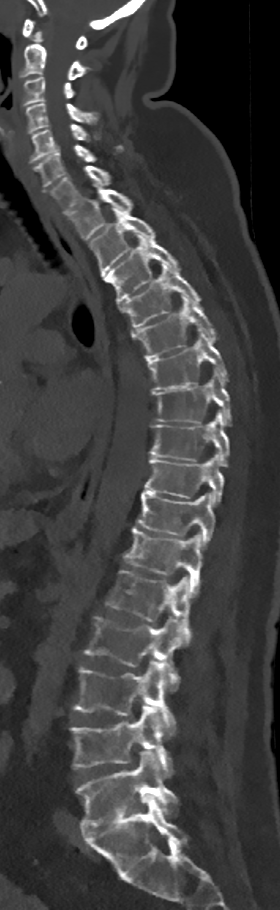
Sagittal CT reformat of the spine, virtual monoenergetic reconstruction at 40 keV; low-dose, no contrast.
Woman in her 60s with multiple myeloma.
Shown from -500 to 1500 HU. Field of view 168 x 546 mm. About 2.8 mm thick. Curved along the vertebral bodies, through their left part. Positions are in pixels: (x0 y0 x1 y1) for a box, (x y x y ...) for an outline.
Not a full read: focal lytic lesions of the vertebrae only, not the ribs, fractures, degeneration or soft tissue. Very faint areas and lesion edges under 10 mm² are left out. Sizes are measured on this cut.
Levels shown: C1 to L5.
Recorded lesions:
Focal osteolytic lesion, 5 mm, at (28 83 35 88).
Focal osteolytic lesion, 9 mm, at (44 164 51 178).
Focal osteolytic lesion, 5 mm, at (63 197 68 205).
Focal osteolytic lesion, 7 mm, at (83 203 93 210).
Focal osteolytic lesion, 18 mm, at (134 296 154 321).
Focal osteolytic lesion, 13 mm, at (162 395 175 416).
Focal osteolytic lesion, 12 mm, at (186 395 204 405).
Focal osteolytic lesion, 9 mm, at (186 472 196 486).
Focal osteolytic lesion, 9 mm, at (148 503 160 512).
Focal osteolytic lesion, 9 mm, at (181 513 192 525).
Focal osteolytic lesion, 15 mm, at (108 688 129 706).
Focal osteolytic lesion, 15 mm, at (81 733 105 751).
Focal osteolytic lesion, 5 mm, at (138 838 143 845).